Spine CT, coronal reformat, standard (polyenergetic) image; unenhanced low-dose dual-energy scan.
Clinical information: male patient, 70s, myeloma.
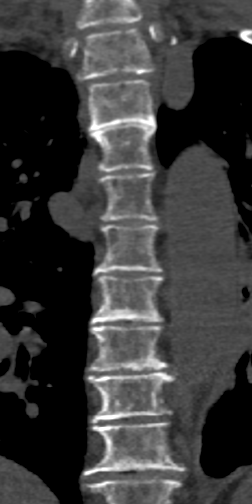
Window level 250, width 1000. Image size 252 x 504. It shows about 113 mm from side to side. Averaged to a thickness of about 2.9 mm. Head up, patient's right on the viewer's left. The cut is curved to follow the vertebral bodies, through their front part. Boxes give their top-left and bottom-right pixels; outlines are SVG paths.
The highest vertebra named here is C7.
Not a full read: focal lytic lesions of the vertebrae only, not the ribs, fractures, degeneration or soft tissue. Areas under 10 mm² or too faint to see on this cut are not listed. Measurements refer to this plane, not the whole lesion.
Vertebrae in view: C7 to T10.
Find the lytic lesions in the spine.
[{"label": "focal osteolytic lesion", "size": "6 mm", "location": "x1=103 y1=2 x2=114 y2=15"},
{"label": "focal osteolytic lesion", "size": "6 mm", "location": "x1=106 y1=89 x2=118 y2=98"},
{"label": "focal osteolytic lesion", "size": "8 mm", "location": "x1=121 y1=98 x2=135 y2=114"},
{"label": "focal osteolytic lesion", "size": "8 mm", "location": "x1=120 y1=149 x2=135 y2=162"},
{"label": "focal osteolytic lesion", "size": "14 mm", "location": "x1=123 y1=180 x2=146 y2=207"},
{"label": "focal osteolytic lesion", "size": "6 mm", "location": "x1=108 y1=229 x2=116 y2=242"},
{"label": "focal osteolytic lesion", "size": "13 mm", "location": "x1=120 y1=245 x2=148 y2=264"},
{"label": "focal osteolytic lesion", "size": "6 mm", "location": "x1=109 y1=334 x2=118 y2=346"},
{"label": "focal osteolytic lesion", "size": "17 mm", "location": "x1=121 y1=382 x2=150 y2=410"},
{"label": "focal osteolytic lesion", "size": "8 mm", "location": "x1=113 y1=429 x2=125 y2=445"},
{"label": "focal osteolytic lesion", "size": "partly shown", "location": "x1=128 y1=485 x2=148 y2=503"}]